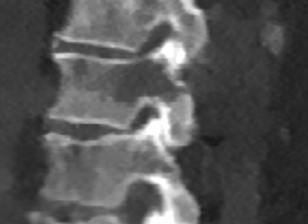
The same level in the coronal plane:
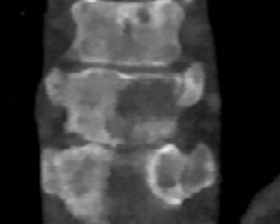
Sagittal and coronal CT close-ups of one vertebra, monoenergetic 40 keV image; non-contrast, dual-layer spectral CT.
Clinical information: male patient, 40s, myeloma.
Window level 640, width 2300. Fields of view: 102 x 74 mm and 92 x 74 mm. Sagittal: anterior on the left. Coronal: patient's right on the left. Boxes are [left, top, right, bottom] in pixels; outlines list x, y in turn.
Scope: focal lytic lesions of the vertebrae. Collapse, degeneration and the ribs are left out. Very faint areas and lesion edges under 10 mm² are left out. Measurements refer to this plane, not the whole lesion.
Region: thoracic spine.
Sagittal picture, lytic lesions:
Lytic lesion, 7 x 5 mm, at [72, 59, 87, 78]. 25 x 14 mm lytic lesion, at [100, 60, 175, 102]. 5 x 4 mm lytic lesion, at [67, 144, 82, 156].
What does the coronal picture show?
5 x 3 mm lytic lesion, at [137, 9, 148, 21]. 20 x 13 mm lytic lesion, at [116, 80, 175, 118]. Lytic lesion, 5 x 3 mm, at [160, 178, 174, 187].
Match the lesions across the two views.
The lesion at [100, 60, 175, 102] (sagittal) is the one at [116, 80, 175, 118] (coronal): 25 mm front to back, 20 mm side to side, 14 mm tall.